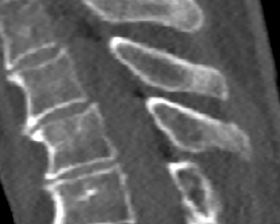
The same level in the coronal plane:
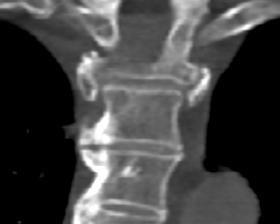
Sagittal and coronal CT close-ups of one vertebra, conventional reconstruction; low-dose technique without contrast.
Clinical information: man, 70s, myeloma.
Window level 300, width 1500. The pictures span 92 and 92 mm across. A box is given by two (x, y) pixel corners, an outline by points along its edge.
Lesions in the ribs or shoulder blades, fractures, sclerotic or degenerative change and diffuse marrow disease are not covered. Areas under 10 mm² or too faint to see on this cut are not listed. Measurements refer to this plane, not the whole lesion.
Thoracic spine.
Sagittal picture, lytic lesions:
No lytic lesion is recorded on this cut.
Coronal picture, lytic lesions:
No lytic lesion was outlined on this cut.